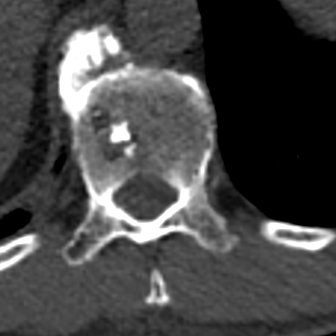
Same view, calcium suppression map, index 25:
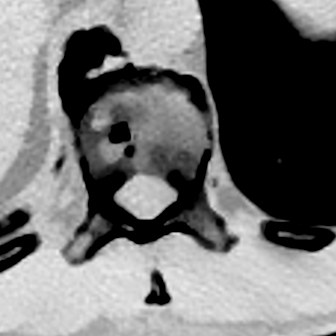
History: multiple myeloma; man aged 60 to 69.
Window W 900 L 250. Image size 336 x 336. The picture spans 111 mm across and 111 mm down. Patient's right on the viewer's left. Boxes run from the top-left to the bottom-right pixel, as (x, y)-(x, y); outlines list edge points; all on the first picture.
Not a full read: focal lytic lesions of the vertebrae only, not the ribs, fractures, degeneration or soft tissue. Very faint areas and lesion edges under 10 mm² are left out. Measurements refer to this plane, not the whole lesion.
First image: transverse CT image centered on the spine, conventional image; unenhanced low-dose dual-energy scan.
The slice lies in the thoracic spine.
Vertebra: (59, 28)-(236, 263).
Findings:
7 mm focal lytic lesion, at (92, 112)-(108, 130). 7 mm focal lytic lesion, at (104, 143)-(122, 160).
Summary: two focal lytic lesions.